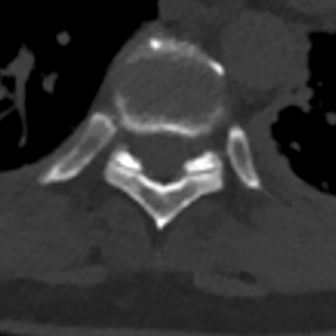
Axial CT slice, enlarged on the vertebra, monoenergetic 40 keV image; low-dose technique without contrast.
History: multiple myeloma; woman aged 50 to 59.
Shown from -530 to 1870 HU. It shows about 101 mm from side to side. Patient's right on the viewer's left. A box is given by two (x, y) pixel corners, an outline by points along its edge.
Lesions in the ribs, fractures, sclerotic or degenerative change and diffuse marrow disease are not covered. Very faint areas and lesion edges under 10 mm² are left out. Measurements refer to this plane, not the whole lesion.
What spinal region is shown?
The slice lies in the thoracic spine.
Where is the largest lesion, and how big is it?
No focal lytic lesion is marked on this image.